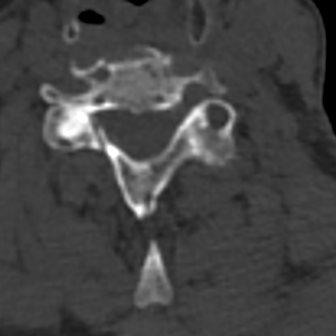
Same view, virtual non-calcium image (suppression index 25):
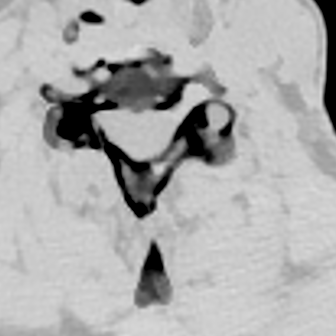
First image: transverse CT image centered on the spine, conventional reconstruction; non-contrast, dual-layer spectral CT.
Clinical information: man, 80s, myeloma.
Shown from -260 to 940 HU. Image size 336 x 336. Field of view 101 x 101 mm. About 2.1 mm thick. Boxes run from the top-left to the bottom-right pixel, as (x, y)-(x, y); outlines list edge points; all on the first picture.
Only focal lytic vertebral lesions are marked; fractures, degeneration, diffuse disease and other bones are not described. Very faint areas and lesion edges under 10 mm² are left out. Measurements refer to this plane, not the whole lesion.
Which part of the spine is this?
Cervical spine.
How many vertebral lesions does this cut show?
Two osteolytic lesions.
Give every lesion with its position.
- 4 mm osteolytic lesion, at (95, 68)-(107, 79).
- 7 mm osteolytic lesion, at (209, 107)-(227, 128).